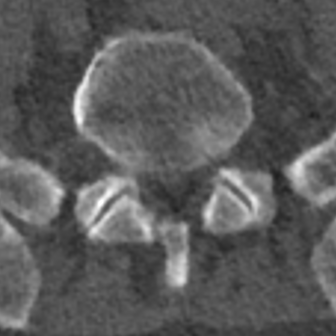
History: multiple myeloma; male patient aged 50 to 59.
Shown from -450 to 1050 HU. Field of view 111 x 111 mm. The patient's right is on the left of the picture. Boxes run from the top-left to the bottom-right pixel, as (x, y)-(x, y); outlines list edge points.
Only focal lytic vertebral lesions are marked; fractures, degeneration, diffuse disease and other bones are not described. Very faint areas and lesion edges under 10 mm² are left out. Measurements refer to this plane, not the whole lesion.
Transverse CT image centered on the spine, conventional image; low-dose technique without contrast.
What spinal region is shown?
Region: lumbar spine.
This is L5.
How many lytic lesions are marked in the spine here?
One focal osteolytic lesion.
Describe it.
- Focal osteolytic lesion, 9 x 7 mm, at (155, 130)-(179, 152).